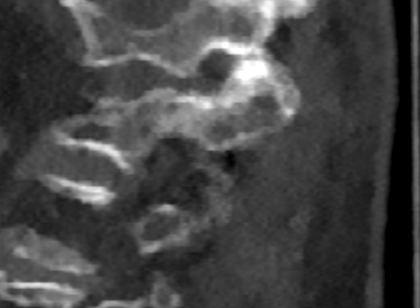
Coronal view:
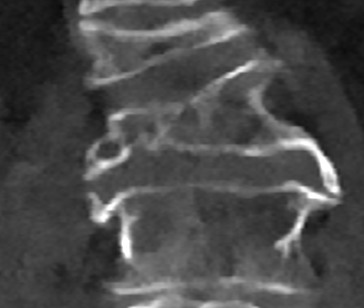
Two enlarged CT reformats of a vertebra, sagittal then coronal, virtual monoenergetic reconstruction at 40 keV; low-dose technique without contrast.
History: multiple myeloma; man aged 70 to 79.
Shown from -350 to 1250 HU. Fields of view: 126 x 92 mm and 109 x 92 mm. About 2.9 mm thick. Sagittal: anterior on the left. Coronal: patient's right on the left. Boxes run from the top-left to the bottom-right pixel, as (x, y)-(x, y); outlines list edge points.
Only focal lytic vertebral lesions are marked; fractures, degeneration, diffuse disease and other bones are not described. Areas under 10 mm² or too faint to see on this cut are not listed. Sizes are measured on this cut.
Region: thoracic and lumbar spine.
Centered on L2. Neighbors in view: T12, L1, L3 and L4.
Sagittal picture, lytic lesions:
- Focal osteolytic lesion, 10 x 5 mm, at (73, 123)-(107, 139).
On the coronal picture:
- Focal osteolytic lesion, 16 x 4 mm, outline (173, 36) (192, 40) (200, 37) (200, 41) (192, 45) (185, 41) (170, 41) (162, 53) (148, 54) (148, 49) (154, 43) (167, 41).
- Focal osteolytic lesion, 7 x 5 mm, at (99, 142)-(117, 157).
- Focal osteolytic lesion, 10 x 6 mm, seen as 2 separate areas, of which the first was measured, outline (252, 115) (260, 119) (263, 131) (247, 143) (237, 143) (236, 139) (250, 124) (248, 117) and (180, 110)-(196, 119).
- Focal osteolytic lesion, 5 x 3 mm, at (226, 96)-(241, 107).
- Focal osteolytic lesion, 31 x 15 mm, seen as 2 separate areas, of which the first was measured, outline (281, 195) (287, 198) (284, 206) (296, 213) (296, 217) (286, 233) (270, 245) (256, 245) (251, 239) (235, 239) (245, 234) (245, 223) (255, 216) (253, 212) (244, 215) (233, 213) (230, 215) (231, 223) (207, 223) (197, 214) (194, 201) (196, 196) (232, 196) (250, 199) (245, 206) (250, 208) (256, 199) and (133, 218)-(169, 251).
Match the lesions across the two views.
The lesion at (73, 123)-(107, 139) (sagittal) is the one at (99, 142)-(117, 157) (coronal): 10 mm front to back, 6 mm side to side, 5 mm tall.